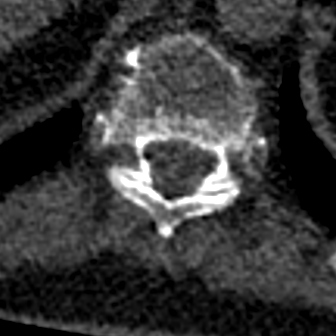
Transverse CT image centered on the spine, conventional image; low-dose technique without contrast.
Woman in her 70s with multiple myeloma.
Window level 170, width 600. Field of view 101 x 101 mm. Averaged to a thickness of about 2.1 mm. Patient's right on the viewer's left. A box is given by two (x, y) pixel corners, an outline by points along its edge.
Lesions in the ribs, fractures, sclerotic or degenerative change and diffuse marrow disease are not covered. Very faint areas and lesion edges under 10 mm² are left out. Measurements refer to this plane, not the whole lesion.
Thoracic spine.
The slice cuts parts of T11 and T12.
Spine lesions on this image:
[{"label": "osteolytic lesion", "size": "7 x 5 mm", "location": "(121, 145)-(136, 165)"}]